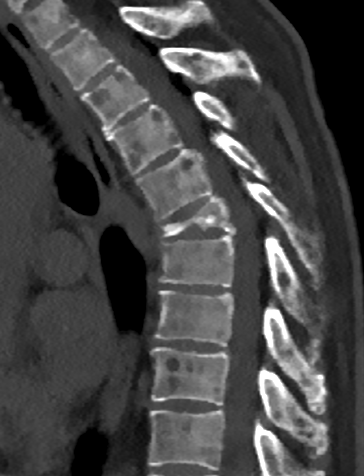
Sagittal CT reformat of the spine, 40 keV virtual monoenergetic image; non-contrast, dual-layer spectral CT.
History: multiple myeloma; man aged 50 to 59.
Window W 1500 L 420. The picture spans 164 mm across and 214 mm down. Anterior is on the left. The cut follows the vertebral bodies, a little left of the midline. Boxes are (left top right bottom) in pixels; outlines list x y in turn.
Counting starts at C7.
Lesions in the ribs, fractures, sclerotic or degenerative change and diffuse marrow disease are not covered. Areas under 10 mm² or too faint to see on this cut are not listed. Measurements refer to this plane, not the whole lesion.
Levels shown: C7 to T10.
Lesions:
[{"label": "focal osteolytic lesion", "size": "0.9 x 0.7 cm", "location": "(91 89 109 105)"},
{"label": "focal osteolytic lesion", "size": "0.5 x 0.4 cm", "location": "(115 73 126 81)"},
{"label": "focal osteolytic lesion", "size": "1.2 x 0.6 cm", "location": "(128 141 144 167)"},
{"label": "focal osteolytic lesion", "size": "0.5 x 0.4 cm", "location": "(153 111 161 120)"},
{"label": "focal osteolytic lesion", "size": "0.8 x 0.4 cm", "location": "(167 171 176 187)"},
{"label": "focal osteolytic lesion", "size": "0.6 x 0.4 cm", "location": "(182 159 192 169)"},
{"label": "focal osteolytic lesion", "size": "0.7 x 0.6 cm", "location": "(166 358 179 371)"},
{"label": "focal osteolytic lesion", "size": "0.8 x 0.5 cm", "location": "(168 376 179 392)"},
{"label": "focal osteolytic lesion", "size": "0.6 x 0.3 cm", "location": "(186 360 192 371)"},
{"label": "focal osteolytic lesion", "size": "0.8 x 0.7 cm", "location": "(156 431 172 446)"}]